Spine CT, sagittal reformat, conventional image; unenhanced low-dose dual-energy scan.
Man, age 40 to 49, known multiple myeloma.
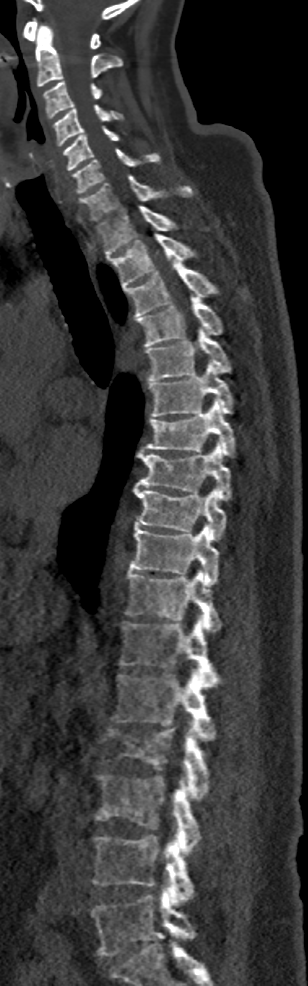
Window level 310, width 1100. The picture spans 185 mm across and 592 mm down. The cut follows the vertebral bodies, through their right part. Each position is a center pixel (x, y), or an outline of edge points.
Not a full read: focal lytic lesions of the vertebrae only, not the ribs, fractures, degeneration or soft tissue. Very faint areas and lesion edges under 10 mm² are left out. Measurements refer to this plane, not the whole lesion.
Levels shown: C1 to L5.
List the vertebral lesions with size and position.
6 x 3 mm focal lytic lesion, at center (160, 333). 6 x 3 mm focal lytic lesion, at center (169, 401). Focal lytic lesion, 5 x 4 mm, at center (198, 462). Focal lytic lesion, 9 x 3 mm, at center (164, 505). Focal lytic lesion, 9 x 6 mm, at center (138, 605). Focal lytic lesion, 12 x 6 mm, at center (146, 587). Focal lytic lesion, 8 x 6 mm, at center (131, 657). Focal lytic lesion, 7 x 3 mm, seen as 2 separate areas, of which the first was measured, center (148, 708) and center (161, 705). Focal lytic lesion, 11 x 9 mm, seen as 2 separate areas, of which the first was measured, center (118, 747) and center (140, 742). Focal lytic lesion, 12 x 9 mm, at center (130, 914).
Summary: ten focal lytic lesions.